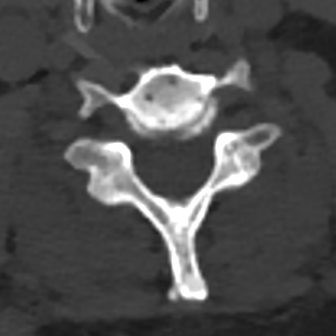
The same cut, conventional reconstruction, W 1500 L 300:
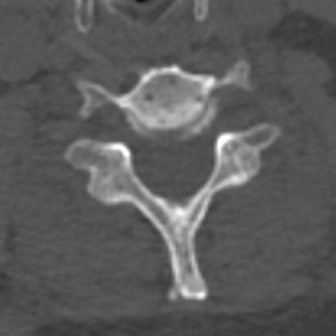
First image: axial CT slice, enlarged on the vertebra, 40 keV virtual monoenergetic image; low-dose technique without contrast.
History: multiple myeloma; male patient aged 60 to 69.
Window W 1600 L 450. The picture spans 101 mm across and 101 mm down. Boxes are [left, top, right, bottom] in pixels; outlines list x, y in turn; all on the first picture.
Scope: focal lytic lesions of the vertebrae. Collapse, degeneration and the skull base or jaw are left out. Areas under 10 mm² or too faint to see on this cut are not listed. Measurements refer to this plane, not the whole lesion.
The slice lies in the cervical spine.
The slice cuts parts of C6 and C7.
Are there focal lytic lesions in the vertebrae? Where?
No lytic lesion is recorded on this cut.